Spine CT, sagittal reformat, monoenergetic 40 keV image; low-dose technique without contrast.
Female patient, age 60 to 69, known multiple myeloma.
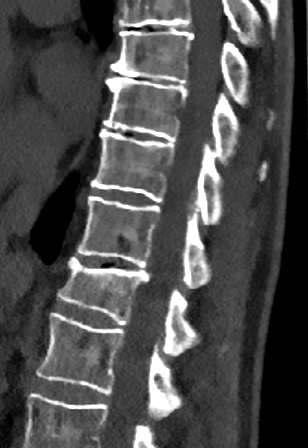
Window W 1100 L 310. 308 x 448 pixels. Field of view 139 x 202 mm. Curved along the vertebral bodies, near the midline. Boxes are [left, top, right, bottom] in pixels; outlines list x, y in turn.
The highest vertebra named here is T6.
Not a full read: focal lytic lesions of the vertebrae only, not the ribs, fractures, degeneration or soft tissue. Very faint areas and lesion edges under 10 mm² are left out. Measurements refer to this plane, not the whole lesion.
Levels shown: T6 to L2.
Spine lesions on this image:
[{"label": "osteolytic lesion", "size": "partly shown", "location": "[141, 0, 153, 14]"},
{"label": "osteolytic lesion", "size": "7 mm", "location": "[136, 50, 145, 63]"},
{"label": "osteolytic lesion", "size": "8 mm", "location": "[118, 236, 129, 252]"},
{"label": "osteolytic lesion", "size": "8 mm", "location": "[33, 405, 39, 421]"}]